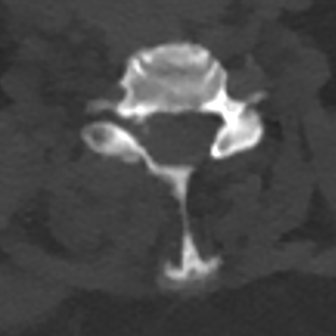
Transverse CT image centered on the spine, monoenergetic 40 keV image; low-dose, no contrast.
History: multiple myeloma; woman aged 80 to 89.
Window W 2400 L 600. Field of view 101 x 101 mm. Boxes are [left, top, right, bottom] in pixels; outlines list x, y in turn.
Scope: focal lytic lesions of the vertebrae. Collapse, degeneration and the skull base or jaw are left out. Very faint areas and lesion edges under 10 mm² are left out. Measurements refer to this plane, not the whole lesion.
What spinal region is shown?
Region: cervical spine.
The slice cuts parts of C5, C6 and C7.
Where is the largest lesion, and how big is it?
No lytic lesion is recorded on this cut.